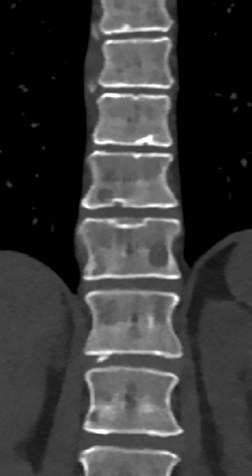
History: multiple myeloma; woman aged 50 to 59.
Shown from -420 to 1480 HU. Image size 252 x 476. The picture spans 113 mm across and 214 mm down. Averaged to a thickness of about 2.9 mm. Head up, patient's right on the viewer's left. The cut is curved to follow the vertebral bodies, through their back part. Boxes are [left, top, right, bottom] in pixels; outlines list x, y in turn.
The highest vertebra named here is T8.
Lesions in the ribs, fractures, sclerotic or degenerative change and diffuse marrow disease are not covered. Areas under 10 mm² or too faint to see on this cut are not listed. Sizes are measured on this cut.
Coronal CT reformat of the spine, monoenergetic 40 keV image; low-dose, no contrast.
Levels shown: T8 to L3.
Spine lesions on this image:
Focal osteolytic lesion, 7 by 5 mm, at [97, 189, 111, 200].
Focal osteolytic lesion, 5 by 3 mm, at [104, 172, 113, 180].
Focal osteolytic lesion, 12 by 8 mm, at [149, 242, 167, 265].
Focal osteolytic lesion, 4 by 3 mm, at [90, 413, 98, 420].